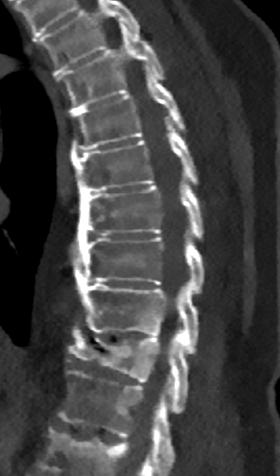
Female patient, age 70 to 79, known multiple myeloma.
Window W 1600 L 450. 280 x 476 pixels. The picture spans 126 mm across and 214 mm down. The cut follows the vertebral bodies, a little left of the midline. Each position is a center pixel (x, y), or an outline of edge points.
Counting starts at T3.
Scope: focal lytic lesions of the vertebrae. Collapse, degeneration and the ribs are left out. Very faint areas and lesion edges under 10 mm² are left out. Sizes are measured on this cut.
Sagittal CT reformat of the spine, 40 keV virtual monoenergetic image; low-dose, no contrast.
The image shows T3 to L1.
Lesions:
Osteolytic lesion, 0.9 x 0.6 cm, at center (79, 89). 1.3 x 0.9 cm osteolytic lesion, at center (97, 171). 2.0 x 1.1 cm osteolytic lesion, outline (101, 199) (105, 199) (110, 203) (113, 225) (100, 231) (99, 236) (95, 240) (89, 241) (88, 234) (95, 232) (96, 225) (105, 220) (103, 214) (92, 215) (97, 212) (104, 213) (107, 211) (105, 206) (100, 202) (99, 200). Osteolytic lesion, 0.9 x 0.5 cm, at center (101, 297). Osteolytic lesion, 0.9 x 0.3 cm, at center (110, 341). Osteolytic lesion, 0.9 x 0.7 cm, at center (58, 460).
Total: six osteolytic lesions. Largest: 2.0 x 1.1 cm.